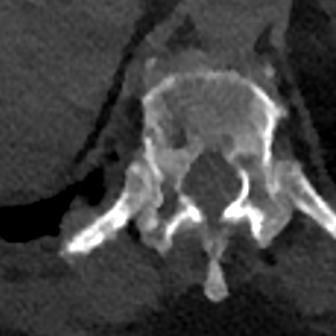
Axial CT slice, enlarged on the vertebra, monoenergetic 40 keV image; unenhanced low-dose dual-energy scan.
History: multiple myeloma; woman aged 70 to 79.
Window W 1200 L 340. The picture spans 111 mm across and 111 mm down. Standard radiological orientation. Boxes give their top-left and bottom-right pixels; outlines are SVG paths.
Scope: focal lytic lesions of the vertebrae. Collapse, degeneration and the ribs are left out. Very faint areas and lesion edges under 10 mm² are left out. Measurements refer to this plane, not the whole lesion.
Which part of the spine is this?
Region: thoracic spine.
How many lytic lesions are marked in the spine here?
Four focal lytic lesions.
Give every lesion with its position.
Focal lytic lesion, 13 mm, at x1=158 y1=179 x2=177 y2=218.
Focal lytic lesion, 8 mm, at x1=170 y1=123 x2=186 y2=148.
Focal lytic lesion, 5 mm, at x1=238 y1=155 x2=253 y2=165.
Focal lytic lesion, 9 mm, at x1=248 y1=181 x2=268 y2=205.